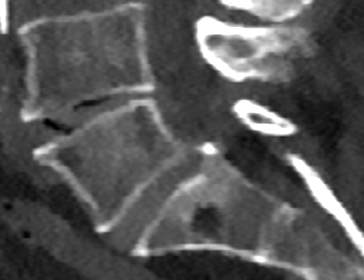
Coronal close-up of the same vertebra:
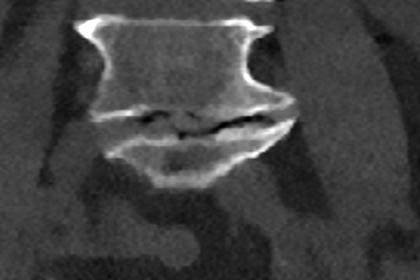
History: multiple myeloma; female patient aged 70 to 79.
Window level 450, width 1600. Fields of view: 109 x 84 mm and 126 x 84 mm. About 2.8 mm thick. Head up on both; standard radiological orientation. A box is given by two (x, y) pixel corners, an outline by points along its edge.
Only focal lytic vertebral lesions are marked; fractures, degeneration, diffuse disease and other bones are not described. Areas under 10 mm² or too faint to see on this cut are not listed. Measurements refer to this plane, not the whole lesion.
Spine CT, one level in sagittal and coronal reformats, virtual monoenergetic reconstruction at 40 keV; non-contrast, dual-layer spectral CT.
Lumbar spine.
Centered on L5. Also in view: L3 and L4.
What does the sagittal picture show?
Lytic lesion, 12 x 8 mm, seen as 2 separate areas, of which the first was measured, (104, 58)-(140, 87) and (114, 16)-(134, 45). 7 x 5 mm lytic lesion, at (58, 148)-(78, 166). 14 x 7 mm lytic lesion, at (135, 106)-(157, 150).
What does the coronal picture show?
Lytic lesion, 9 x 6 mm, at (161, 152)-(187, 174).
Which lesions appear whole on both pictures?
Sagittal (58, 148)-(78, 166) matches coronal (161, 152)-(187, 174); AP 6 mm, transverse 8 mm, craniocaudal 7 mm.